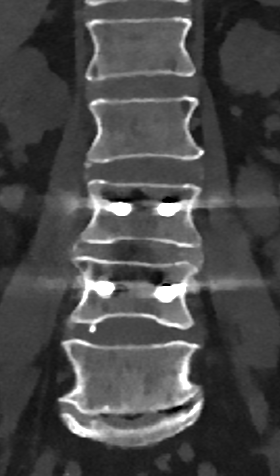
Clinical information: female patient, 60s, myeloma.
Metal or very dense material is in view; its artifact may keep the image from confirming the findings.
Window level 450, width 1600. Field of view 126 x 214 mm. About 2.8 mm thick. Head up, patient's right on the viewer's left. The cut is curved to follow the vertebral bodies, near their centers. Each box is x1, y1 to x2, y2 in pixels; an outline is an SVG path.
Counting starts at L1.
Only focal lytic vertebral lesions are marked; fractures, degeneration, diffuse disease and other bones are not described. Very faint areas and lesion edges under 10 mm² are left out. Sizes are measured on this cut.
Spine CT, coronal reformat, virtual monoenergetic reconstruction at 40 keV; non-contrast, dual-layer spectral CT.
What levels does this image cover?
Levels shown: L1 to L5.
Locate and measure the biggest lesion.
6 by 4 mm osteolytic lesion, at x1=181 y1=101 x2=189 y2=113.
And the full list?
- 6 by 4 mm osteolytic lesion, at x1=181 y1=101 x2=189 y2=113.
- 4 by 4 mm osteolytic lesion, at x1=79 y1=262 x2=87 y2=270.